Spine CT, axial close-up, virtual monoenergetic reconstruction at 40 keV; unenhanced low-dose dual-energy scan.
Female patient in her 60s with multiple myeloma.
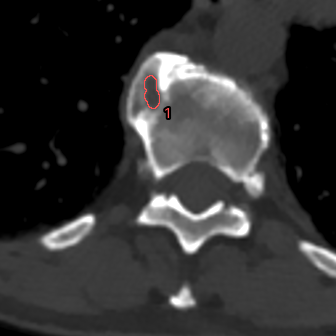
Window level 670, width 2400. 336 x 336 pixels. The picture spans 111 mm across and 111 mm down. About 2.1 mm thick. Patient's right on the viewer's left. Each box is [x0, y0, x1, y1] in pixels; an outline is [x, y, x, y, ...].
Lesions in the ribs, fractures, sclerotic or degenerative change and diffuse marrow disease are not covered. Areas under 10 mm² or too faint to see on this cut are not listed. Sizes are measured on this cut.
Region: thoracic spine.
The slice cuts parts of T10 and T11.
The vertebra's cross-section is at [127, 52, 269, 253].
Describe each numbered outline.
1. 10 by 4 mm lytic lesion, at [145, 76, 158, 107].